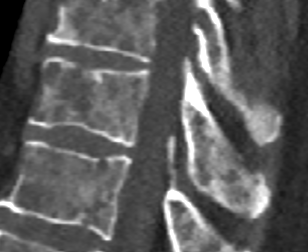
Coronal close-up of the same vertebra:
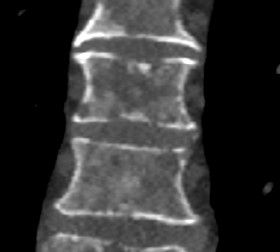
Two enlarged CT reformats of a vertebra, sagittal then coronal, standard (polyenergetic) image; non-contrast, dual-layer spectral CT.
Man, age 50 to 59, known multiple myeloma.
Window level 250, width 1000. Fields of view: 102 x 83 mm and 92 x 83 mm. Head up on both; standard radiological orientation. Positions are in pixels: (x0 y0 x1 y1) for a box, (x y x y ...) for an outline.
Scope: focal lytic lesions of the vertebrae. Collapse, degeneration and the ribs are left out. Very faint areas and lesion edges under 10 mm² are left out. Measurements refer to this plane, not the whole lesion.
Thoracic spine.
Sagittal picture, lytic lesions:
Partly visible lytic lesion, seen as 4 separate areas, outline (117 0 146 0 146 2 142 6 128 6 120 12 114 12 113 20 120 27 119 32 114 33 107 25 110 20 105 13 117 5), (73 8 88 33), (119 36 134 50) and (90 35 112 43). 5 mm lytic lesion, at (46 64 60 77). 17 mm lytic lesion, seen as 2 separate areas, of which the first was measured, (60 69 91 119) and (55 106 64 121). Lytic lesion, 11 mm, at (19 180 42 212). 4 mm lytic lesion, at (96 159 107 170). Partly visible lytic lesion, at (0 239 30 251).
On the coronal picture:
Lytic lesion, partly visible, outline (104 0 127 0 129 5 125 13 132 18 144 13 142 22 150 31 129 35 128 27 124 23 110 18 114 8 106 5). Lytic lesion, 4 mm, at (77 106 88 115). Lytic lesion, 27 mm, outline (117 60 124 61 128 72 141 73 156 86 169 84 172 88 171 94 163 95 157 101 150 101 150 114 143 110 127 111 123 101 118 100 111 90 96 88 93 79 105 74 110 65). Lytic lesion, 8 mm, seen as 2 separate areas, of which the first was measured, (158 153 177 172) and (143 177 171 190). Lytic lesion, partly visible, at (104 242 124 251).